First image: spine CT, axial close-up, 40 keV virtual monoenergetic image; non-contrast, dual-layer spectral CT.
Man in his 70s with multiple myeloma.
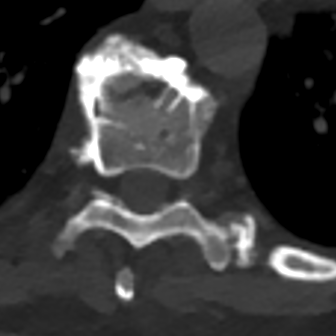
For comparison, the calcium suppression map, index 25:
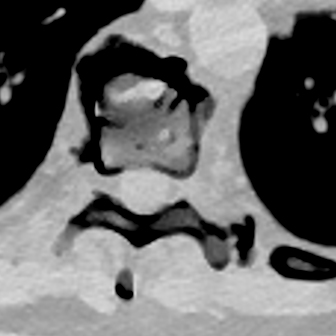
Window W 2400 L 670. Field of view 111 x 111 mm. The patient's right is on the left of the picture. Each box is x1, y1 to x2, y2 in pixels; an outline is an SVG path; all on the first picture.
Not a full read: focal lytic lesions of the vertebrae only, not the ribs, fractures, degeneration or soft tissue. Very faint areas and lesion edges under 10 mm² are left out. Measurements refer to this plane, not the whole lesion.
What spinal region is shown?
Thoracic spine.
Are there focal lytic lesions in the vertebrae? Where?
17 x 6 mm lytic lesion, outline M143 82H164L165 85L155 98L144 93H137L126 101L116 100L119 94L126 93Z.